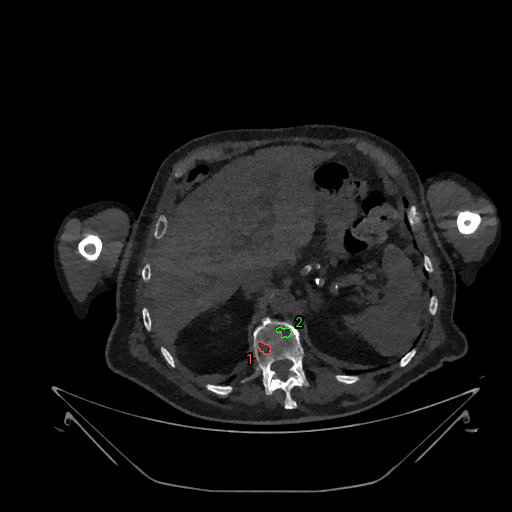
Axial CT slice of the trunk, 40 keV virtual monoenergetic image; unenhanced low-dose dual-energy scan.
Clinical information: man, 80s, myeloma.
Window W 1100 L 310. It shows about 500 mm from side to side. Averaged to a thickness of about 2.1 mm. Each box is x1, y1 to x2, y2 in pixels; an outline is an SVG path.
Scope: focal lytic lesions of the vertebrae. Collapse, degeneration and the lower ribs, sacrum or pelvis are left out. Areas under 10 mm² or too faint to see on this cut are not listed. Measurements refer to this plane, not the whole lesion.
Region: thoracic and lumbar spine.
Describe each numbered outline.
1. Focal osteolytic lesion, 15 x 8 mm, at x1=258 y1=342 x2=269 y2=353.
2. Focal osteolytic lesion, 14 x 8 mm, at x1=277 y1=328 x2=290 y2=336.